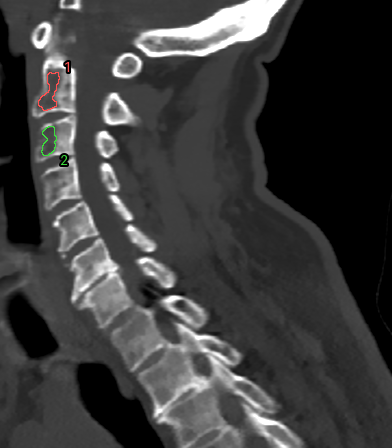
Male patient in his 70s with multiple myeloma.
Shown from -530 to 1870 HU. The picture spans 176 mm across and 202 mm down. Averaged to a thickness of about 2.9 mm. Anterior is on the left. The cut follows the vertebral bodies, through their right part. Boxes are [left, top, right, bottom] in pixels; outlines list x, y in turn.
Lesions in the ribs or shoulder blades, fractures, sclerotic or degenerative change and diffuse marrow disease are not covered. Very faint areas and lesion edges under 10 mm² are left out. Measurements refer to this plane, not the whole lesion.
Sagittal reconstruction of a spine CT, 40 keV virtual monoenergetic image; low-dose, no contrast.
Vertebrae in view: C1 to T4.
Levels:
C1: [32, 22, 142, 78]
C2: [30, 55, 133, 125]
C3: [35, 116, 116, 161]
C4: [41, 157, 118, 209]
C5: [54, 196, 131, 256]
C6: [69, 225, 155, 302]
C7: [79, 257, 175, 328]
T1: [111, 296, 206, 370]
T2: [138, 324, 241, 416]
T3: [158, 356, 278, 447]
T4: [200, 405, 303, 447]
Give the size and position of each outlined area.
1. Osteolytic lesion, 18 x 8 mm, outline [50, 73, 57, 73, 58, 77, 55, 89, 51, 96, 55, 105, 44, 109, 39, 104, 39, 101, 50, 90, 50, 84, 48, 82, 48, 75].
2. Osteolytic lesion, 13 x 6 mm, at [42, 127, 55, 154].